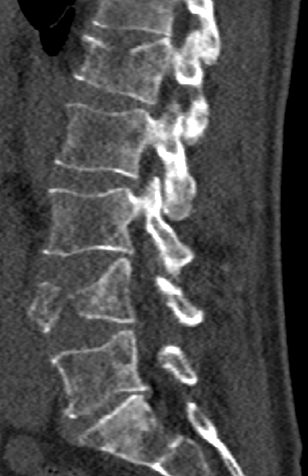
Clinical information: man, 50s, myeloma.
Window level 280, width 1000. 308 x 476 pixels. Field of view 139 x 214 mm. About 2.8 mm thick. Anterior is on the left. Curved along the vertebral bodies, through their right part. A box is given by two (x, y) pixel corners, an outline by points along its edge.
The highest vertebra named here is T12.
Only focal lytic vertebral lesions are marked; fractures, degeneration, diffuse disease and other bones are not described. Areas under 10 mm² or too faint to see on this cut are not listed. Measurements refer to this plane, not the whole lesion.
Spine CT, sagittal reformat, conventional reconstruction; non-contrast, dual-layer spectral CT.
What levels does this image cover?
The image shows T12 to L5.
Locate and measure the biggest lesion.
Osteolytic lesion, 22 mm, seen as 3 separate areas, of which the first was measured, (73, 199)-(106, 244), (57, 236)-(68, 251) and (104, 222)-(116, 232); mean about 60 HU.
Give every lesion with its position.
- Osteolytic lesion, 13 mm, at (104, 51)-(128, 71); mean about 50 HU.
- Osteolytic lesion, 13 mm, at (82, 122)-(106, 144); mean about 50 HU.
- Osteolytic lesion, 22 mm, seen as 3 separate areas, of which the first was measured, (73, 199)-(106, 244), (57, 236)-(68, 251) and (104, 222)-(116, 232); mean about 60 HU.
- Osteolytic lesion, 17 mm, at (49, 291)-(85, 313); mean about 60 HU.
- Osteolytic lesion, 9 mm, seen as 2 separate areas, of which the first was measured, (115, 281)-(130, 301) and (120, 307)-(128, 317).
- Osteolytic lesion, 9 mm, at (61, 355)-(72, 374).
- Osteolytic lesion, 5 mm, at (106, 368)-(114, 378).
- Osteolytic lesion, 10 mm, at (113, 346)-(130, 362).